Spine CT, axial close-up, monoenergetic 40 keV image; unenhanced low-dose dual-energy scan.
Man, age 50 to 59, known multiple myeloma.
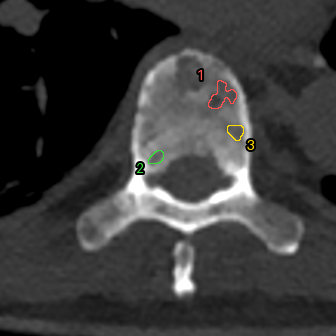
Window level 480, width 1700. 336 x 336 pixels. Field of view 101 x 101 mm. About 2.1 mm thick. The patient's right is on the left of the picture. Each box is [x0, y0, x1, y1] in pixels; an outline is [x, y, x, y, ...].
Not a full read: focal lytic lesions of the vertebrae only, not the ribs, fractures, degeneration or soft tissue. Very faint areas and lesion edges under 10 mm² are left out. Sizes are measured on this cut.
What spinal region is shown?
The slice lies in the thoracic spine.
Levels in the slice: T8 and T9.
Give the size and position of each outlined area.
1. Focal osteolytic lesion, 9 mm, outline [219, 81, 225, 84, 224, 90, 232, 90, 235, 97, 231, 102, 225, 96, 219, 106, 212, 107, 209, 103, 218, 93].
2. Focal osteolytic lesion, 5 mm, at [149, 151, 162, 162].
3. Focal osteolytic lesion, 5 mm, at [228, 126, 242, 139].